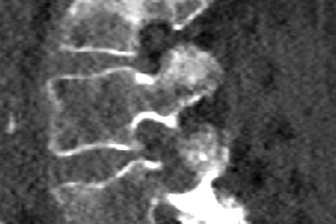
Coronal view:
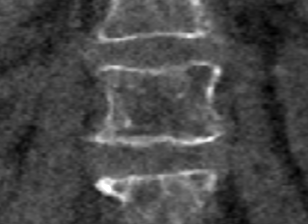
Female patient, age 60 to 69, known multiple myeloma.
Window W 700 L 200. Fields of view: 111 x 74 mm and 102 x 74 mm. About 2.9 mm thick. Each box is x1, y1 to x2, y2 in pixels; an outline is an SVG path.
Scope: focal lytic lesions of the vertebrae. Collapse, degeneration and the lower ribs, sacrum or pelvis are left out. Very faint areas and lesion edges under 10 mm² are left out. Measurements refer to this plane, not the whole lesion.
Two enlarged CT reformats of a vertebra, sagittal then coronal, conventional reconstruction; unenhanced low-dose dual-energy scan.
Region: lumbar spine.
Centered on L3. Also in view: L2 and L4.
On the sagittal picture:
Focal lytic lesion, 7 x 5 mm, at x1=72 y1=24 x2=86 y2=44. 30 x 20 mm focal lytic lesion, seen as 2 separate areas, of which the first was measured, outline M58 79L85 82L88 85L86 92L90 95L100 93L103 81L111 79L131 116L125 125L127 139L120 141L117 133L101 126L98 127L97 139H86L88 131L77 119L62 115L63 102L54 88Z and x1=60 y1=137 x2=77 y2=149. Focal lytic lesion, 20 x 12 mm, at x1=103 y1=179 x2=157 y2=214.
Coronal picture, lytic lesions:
Focal lytic lesion, 35 x 23 mm, outline M203 65L209 67L213 76L204 89V101L193 105L186 117L203 124L209 135H193L186 130H167L160 135H131L126 131L135 125L117 100L119 86L132 89L138 80L148 76H166L181 83L187 80L188 68Z. 14 x 11 mm focal lytic lesion, outline M153 180L160 184V193L153 202L158 206L165 204L168 213L165 218L156 217L149 206H132L135 187Z.